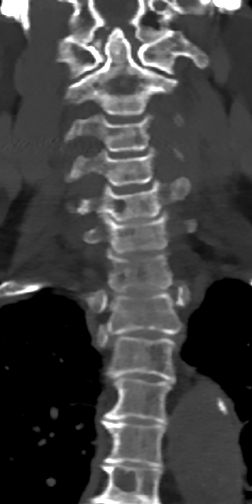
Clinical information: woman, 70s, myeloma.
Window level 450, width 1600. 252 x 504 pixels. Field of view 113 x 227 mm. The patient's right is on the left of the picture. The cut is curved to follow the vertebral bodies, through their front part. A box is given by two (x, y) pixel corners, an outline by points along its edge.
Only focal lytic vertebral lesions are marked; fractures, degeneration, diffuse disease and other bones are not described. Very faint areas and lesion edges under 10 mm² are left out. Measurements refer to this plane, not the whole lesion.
Coronal CT reformat of the spine, monoenergetic 40 keV image; low-dose, no contrast.
Levels shown: C1 to T5.
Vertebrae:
C1: (58, 31)-(210, 76)
C2: (67, 29)-(177, 114)
C3: (65, 114)-(151, 151)
C4: (69, 150)-(154, 185)
C5: (74, 180)-(188, 220)
C6: (84, 215)-(195, 253)
C7: (107, 255)-(171, 291)
T1: (107, 294)-(182, 333)
T2: (108, 337)-(173, 379)
T3: (105, 379)-(171, 422)
T4: (104, 422)-(164, 465)
T5: (93, 465)-(160, 503)
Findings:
Osteolytic lesion, 18 by 9 mm, outline (119, 75) (130, 75) (143, 79) (145, 85) (142, 89) (137, 89) (132, 94) (110, 94) (107, 91) (106, 83). 6 by 3 mm osteolytic lesion, at (107, 128)-(119, 134). Osteolytic lesion, 7 by 5 mm, at (111, 200)-(126, 211). 8 by 3 mm osteolytic lesion, at (118, 228)-(134, 235). 11 by 5 mm osteolytic lesion, at (151, 346)-(163, 369). 6 by 3 mm osteolytic lesion, at (144, 402)-(153, 414). 11 by 9 mm osteolytic lesion, seen as 2 separate areas, of which the first was measured, outline (119, 471) (122, 471) (125, 474) (129, 472) (134, 473) (134, 488) (132, 490) (123, 490) (116, 485) (114, 480) and (142, 479)-(152, 494).
Total: seven osteolytic lesions. The largest measures 18 by 9 mm.